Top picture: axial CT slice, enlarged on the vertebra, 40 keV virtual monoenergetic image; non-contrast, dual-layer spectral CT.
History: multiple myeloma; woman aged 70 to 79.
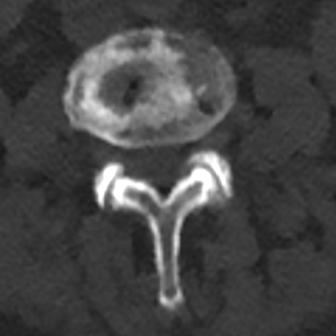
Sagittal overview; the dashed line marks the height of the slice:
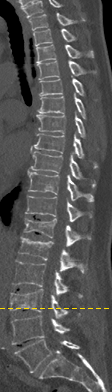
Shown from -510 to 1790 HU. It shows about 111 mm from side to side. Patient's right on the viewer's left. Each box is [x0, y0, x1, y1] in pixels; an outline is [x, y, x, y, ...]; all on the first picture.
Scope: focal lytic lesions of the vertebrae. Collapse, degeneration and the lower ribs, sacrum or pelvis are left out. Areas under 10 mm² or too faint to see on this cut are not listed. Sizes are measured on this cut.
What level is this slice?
Levels in the slice: L3 and L4.
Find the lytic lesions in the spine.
- Focal lytic lesion, 6 x 5 mm, at [197, 99, 213, 114].